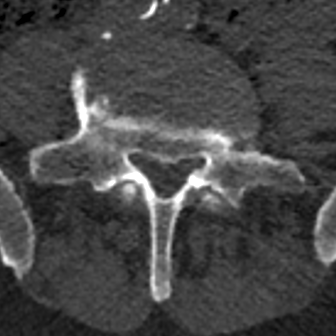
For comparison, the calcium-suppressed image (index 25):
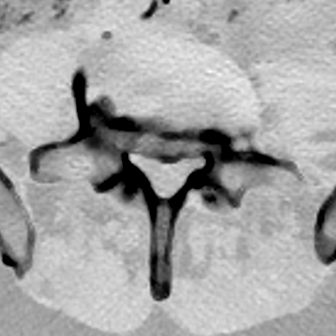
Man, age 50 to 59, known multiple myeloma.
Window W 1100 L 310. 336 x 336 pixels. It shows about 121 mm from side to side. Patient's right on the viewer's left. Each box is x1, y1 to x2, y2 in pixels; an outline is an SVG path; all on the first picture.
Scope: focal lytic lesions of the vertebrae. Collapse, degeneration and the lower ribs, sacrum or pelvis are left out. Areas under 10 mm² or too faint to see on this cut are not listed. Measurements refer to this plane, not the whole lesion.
First image: axial CT slice, enlarged on the vertebra, standard (polyenergetic) image; non-contrast, dual-layer spectral CT.
The slice lies in the lumbar spine.
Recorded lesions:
No lytic lesion was outlined on this cut.